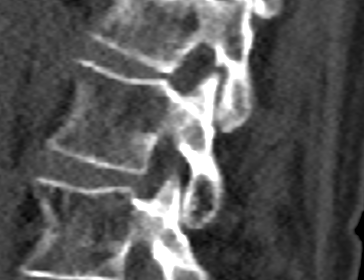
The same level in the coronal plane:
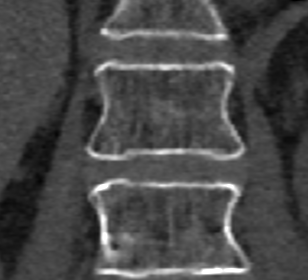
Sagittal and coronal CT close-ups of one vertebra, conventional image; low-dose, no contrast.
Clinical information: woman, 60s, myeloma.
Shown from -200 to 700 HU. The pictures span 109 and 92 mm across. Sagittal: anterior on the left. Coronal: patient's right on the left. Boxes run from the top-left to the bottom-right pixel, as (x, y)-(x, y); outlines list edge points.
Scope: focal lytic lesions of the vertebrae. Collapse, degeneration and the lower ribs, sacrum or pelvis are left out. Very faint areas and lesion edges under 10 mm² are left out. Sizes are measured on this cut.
Region: thoracic and lumbar spine.
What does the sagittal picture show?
Lytic lesion, 10 x 6 mm, at (178, 13)-(198, 42). 13 x 10 mm lytic lesion, at (114, 99)-(153, 132). Lytic lesion, 10 x 7 mm, outline (56, 190) (61, 191) (64, 203) (76, 204) (63, 222) (56, 218) (50, 203). Lytic lesion, 17 x 10 mm, at (86, 205)-(130, 246). Lytic lesion, 6 x 4 mm, at (91, 251)-(110, 266).
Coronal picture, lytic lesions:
Partly shown lytic lesion, outline (141, 0) (158, 0) (161, 6) (153, 12) (149, 27) (129, 27) (131, 23) (143, 18). Partly shown lytic lesion, at (171, 0)-(183, 15). Lytic lesion, 6 x 3 mm, at (93, 133)-(106, 150). 13 x 8 mm lytic lesion, outline (136, 106) (147, 108) (152, 120) (151, 125) (156, 128) (146, 137) (152, 142) (151, 147) (141, 147) (142, 125) (138, 119) (135, 133) (130, 133) (128, 121) (131, 117) (124, 114). 15 x 7 mm lytic lesion, outline (133, 195) (142, 198) (146, 211) (124, 210) (119, 231) (111, 235) (107, 229) (115, 217) (111, 209).
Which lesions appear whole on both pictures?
The lesion at (114, 99)-(153, 132) (sagittal) is the one at (124, 106)-(156, 147) (coronal): 12 mm front to back, 10 mm side to side, 12 mm tall.
The lesion at (86, 205)-(130, 246) (sagittal) is the one at (107, 195)-(146, 235) (coronal): 13 mm front to back, 12 mm side to side, 12 mm tall.